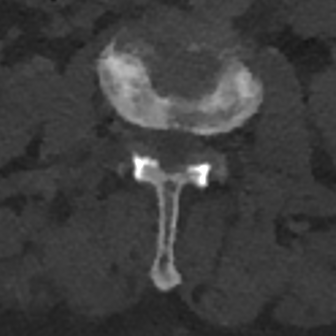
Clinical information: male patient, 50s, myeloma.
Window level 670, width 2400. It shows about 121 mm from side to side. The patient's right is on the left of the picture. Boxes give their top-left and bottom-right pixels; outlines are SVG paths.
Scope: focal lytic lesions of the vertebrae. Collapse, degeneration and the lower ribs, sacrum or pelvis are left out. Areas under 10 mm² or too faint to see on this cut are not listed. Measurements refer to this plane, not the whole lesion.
Transverse CT image centered on the spine, virtual monoenergetic reconstruction at 40 keV; low-dose, no contrast.
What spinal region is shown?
The slice lies in the lumbar spine.
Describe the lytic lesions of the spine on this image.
No lytic lesion is recorded on this cut.